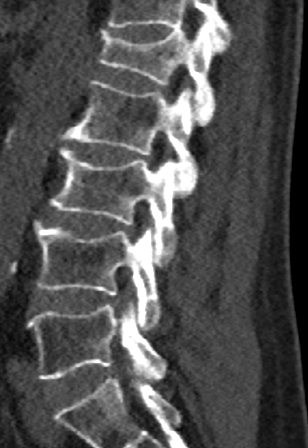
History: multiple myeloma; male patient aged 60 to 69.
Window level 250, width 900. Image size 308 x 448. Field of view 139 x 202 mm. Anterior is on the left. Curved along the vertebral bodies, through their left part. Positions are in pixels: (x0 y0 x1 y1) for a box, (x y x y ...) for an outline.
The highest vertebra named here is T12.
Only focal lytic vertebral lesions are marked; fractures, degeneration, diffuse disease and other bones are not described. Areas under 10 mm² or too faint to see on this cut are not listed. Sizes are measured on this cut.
Spine CT, sagittal reformat, conventional image; low-dose technique without contrast.
The image shows T12 to L5.
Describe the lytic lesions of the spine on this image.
| Label | Size on this cut | Position |
|---|---|---|
| lytic lesion | 15 by 10 mm | (124 104 156 125) |
| lytic lesion | 11 by 7 mm | (80 247 104 262) |